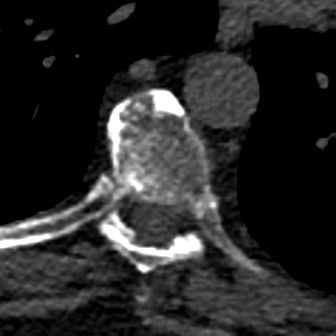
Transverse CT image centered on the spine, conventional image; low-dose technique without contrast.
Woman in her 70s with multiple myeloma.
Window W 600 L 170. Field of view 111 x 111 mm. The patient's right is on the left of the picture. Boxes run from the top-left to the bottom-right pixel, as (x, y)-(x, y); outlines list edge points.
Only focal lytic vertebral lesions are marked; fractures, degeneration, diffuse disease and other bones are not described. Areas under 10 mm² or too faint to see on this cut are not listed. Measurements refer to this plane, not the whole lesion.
Thoracic spine.
Levels in the slice: T8 and T9.
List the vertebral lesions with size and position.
Lytic lesion, 21 x 10 mm, outline (139, 112) (154, 117) (172, 114) (182, 120) (188, 147) (177, 150) (178, 138) (176, 136) (163, 136) (160, 128) (145, 130) (133, 124) (131, 121) (138, 118).
Total: one lytic lesion.